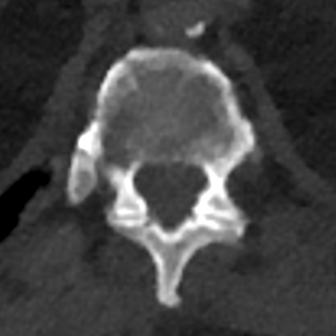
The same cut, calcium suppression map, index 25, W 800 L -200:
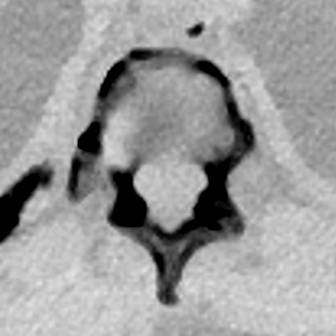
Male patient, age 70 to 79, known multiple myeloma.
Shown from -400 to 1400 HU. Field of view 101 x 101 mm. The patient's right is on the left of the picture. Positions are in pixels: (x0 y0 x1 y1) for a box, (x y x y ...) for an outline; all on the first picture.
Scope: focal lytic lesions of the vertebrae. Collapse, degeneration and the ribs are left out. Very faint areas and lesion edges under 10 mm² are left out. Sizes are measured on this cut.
Top picture: axial CT of the spine, zoomed in, virtual monoenergetic reconstruction at 40 keV; non-contrast, dual-layer spectral CT.
Thoracic spine.
Vertebra: (78 47 253 222).
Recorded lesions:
20 x 11 mm osteolytic lesion, at (102 101 145 167).